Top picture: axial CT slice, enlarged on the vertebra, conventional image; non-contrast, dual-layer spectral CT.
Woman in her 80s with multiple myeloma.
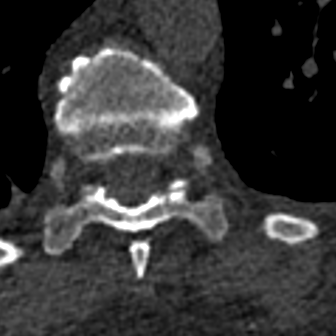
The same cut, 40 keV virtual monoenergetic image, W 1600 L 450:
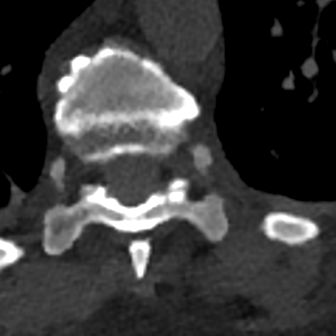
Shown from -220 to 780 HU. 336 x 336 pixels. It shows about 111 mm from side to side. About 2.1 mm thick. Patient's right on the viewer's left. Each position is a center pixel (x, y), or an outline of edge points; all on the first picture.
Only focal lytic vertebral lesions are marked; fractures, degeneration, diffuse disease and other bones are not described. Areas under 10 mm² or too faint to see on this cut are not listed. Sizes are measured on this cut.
Thoracic spine.
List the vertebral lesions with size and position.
No focal lytic lesion is marked on this image.